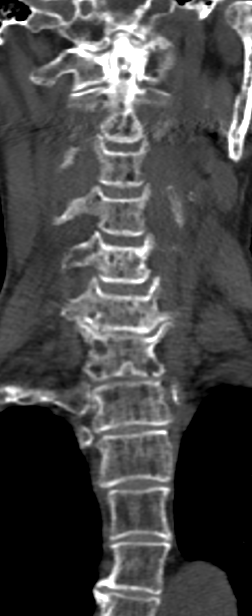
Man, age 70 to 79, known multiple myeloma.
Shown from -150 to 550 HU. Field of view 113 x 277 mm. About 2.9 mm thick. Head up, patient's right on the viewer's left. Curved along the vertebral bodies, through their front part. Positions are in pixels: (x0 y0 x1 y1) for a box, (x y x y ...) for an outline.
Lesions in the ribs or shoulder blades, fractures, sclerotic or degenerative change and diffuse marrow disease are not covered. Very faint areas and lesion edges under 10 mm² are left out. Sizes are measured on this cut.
Coronal reconstruction of a spine CT, conventional image; unenhanced low-dose dual-energy scan.
The image shows C1 to T5.
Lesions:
Osteolytic lesion, 11 x 5 mm, at (35 65 58 77). Osteolytic lesion, 12 x 6 mm, at (146 53 165 76). 8 x 3 mm osteolytic lesion, in 2 parts (size of the first), (112 115 122 130) and (99 95 106 103). Osteolytic lesion, 6 x 3 mm, at (118 72 130 79). 8 x 3 mm osteolytic lesion, at (124 117 132 133). Osteolytic lesion, 4 x 3 mm, at (125 156 132 163). Osteolytic lesion, 9 x 6 mm, at (114 204 128 219). Osteolytic lesion, 5 x 3 mm, at (129 259 139 265). Osteolytic lesion, 8 x 6 mm, at (90 341 106 353). Osteolytic lesion, 6 x 4 mm, at (90 366 102 374). 8 x 6 mm osteolytic lesion, at (142 361 158 374). Osteolytic lesion, 6 x 4 mm, in 2 parts (size of the first), (105 391 117 400) and (140 387 148 395). Osteolytic lesion, 6 x 3 mm, at (156 404 164 413). 6 x 2 mm osteolytic lesion, at (143 440 154 445). 14 x 7 mm osteolytic lesion, outline (119 499 123 499 126 502 128 515 132 523 129 528 123 522 117 521 116 519 116 503). Osteolytic lesion, 14 x 6 mm, outline (143 495 146 495 152 502 149 506 154 519 152 525 142 525 141 522 140 499). 26 x 13 mm osteolytic lesion, outline (140 546 161 547 163 549 162 554 157 560 155 557 150 558 151 563 158 563 158 568 156 569 151 563 148 563 146 567 148 573 151 575 137 584 121 583 117 581 123 571 132 571 133 573 136 573 144 565 144 560 138 555).
Total: 17 osteolytic lesions. The largest measures 26 x 13 mm.